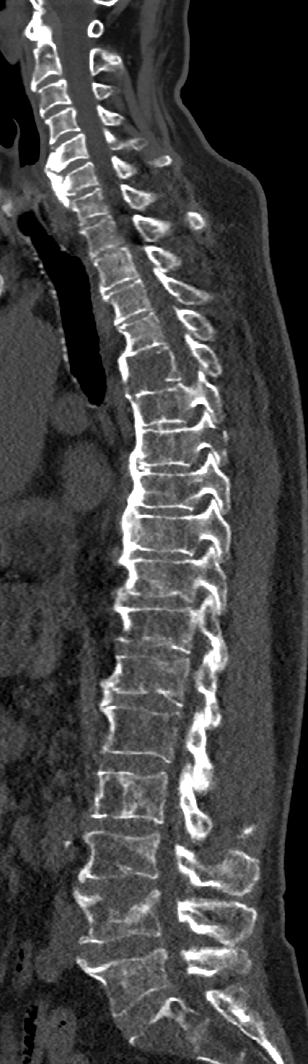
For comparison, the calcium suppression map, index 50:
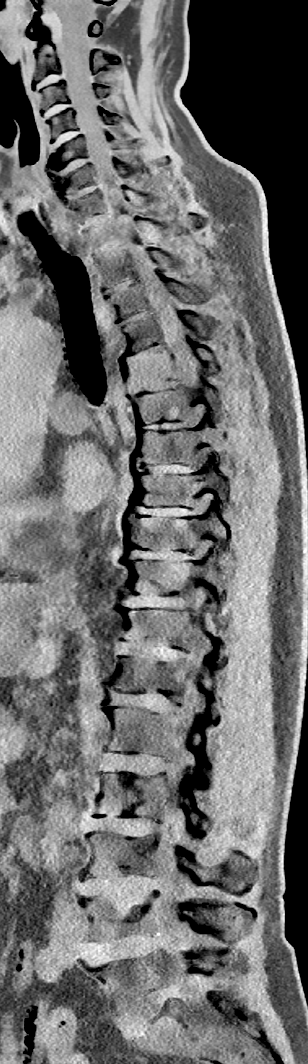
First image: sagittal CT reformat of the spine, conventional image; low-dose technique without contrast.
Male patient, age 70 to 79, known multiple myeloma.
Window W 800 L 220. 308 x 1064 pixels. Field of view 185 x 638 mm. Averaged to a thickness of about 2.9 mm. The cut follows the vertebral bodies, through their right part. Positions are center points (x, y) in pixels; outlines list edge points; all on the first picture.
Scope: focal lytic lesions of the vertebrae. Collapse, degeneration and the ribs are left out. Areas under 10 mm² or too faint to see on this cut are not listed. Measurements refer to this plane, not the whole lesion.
Levels shown: C1 to L5.
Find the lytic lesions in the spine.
Focal osteolytic lesion, 12 x 6 mm, at center (45, 53).
Focal osteolytic lesion, 6 x 4 mm, at center (68, 153).
Focal osteolytic lesion, 6 x 3 mm, at center (98, 202).
Focal osteolytic lesion, 31 x 19 mm, outline (162, 352) (167, 352) (170, 365) (167, 375) (163, 379) (165, 383) (129, 385) (129, 380) (133, 373) (129, 367) (129, 359).
Focal osteolytic lesion, 18 x 9 mm, at center (148, 408).
Focal osteolytic lesion, 7 x 6 mm, at center (173, 412).
Focal osteolytic lesion, 18 x 14 mm, at center (156, 445).
Focal osteolytic lesion, 9 x 5 mm, at center (179, 438).
Focal osteolytic lesion, 6 x 4 mm, at center (162, 488).
Focal osteolytic lesion, 20 x 16 mm, outline (175, 476) (188, 476) (188, 479) (186, 481) (188, 486) (192, 483) (204, 483) (204, 485) (195, 493) (191, 493) (181, 502) (179, 502) (177, 500) (178, 498) (175, 493) (175, 482) (173, 479) (173, 477).
Focal osteolytic lesion, 9 x 6 mm, seen as 2 separate areas, of which the first was measured, center (180, 526) and center (192, 542).
Focal osteolytic lesion, 8 x 8 mm, at center (143, 586).
Focal osteolytic lesion, 12 x 9 mm, at center (177, 572).
Focal osteolytic lesion, 11 x 7 mm, at center (135, 634).
Focal osteolytic lesion, 22 x 13 mm, seen as 2 separate areas, of which the first was measured, center (111, 795) and center (140, 811).
Focal osteolytic lesion, 25 x 16 mm, at center (109, 860).
Focal osteolytic lesion, 19 x 12 mm, at center (100, 915).
Focal osteolytic lesion, 8 x 5 mm, at center (122, 911).
Focal osteolytic lesion, 9 x 7 mm, at center (150, 921).
Focal osteolytic lesion, 10 x 6 mm, at center (237, 922).
Focal osteolytic lesion, 14 x 9 mm, at center (114, 987).